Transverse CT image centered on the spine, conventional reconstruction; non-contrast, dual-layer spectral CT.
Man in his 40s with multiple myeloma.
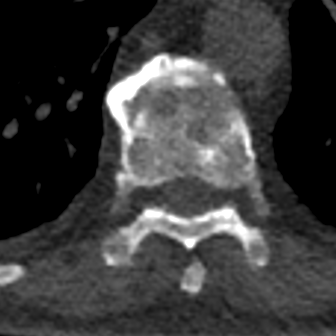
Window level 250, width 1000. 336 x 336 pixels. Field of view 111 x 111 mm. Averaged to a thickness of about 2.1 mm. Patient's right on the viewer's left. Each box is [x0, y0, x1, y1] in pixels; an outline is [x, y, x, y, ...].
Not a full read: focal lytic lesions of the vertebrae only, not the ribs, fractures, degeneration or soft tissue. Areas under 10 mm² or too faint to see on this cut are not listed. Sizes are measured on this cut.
Thoracic spine.
Levels in the slice: T8, T9 and T10.
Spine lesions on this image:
No focal lytic lesion is marked on this image.